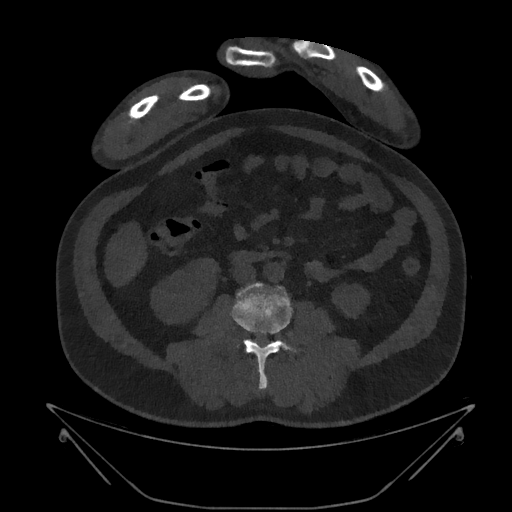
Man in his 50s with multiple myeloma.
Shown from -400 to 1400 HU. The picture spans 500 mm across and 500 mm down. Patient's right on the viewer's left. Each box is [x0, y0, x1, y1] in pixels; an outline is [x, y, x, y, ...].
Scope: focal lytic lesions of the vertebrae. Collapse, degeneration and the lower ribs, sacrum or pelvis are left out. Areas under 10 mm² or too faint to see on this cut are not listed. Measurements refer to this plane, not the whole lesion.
CT, axial slice, full field of view, virtual monoenergetic reconstruction at 40 keV; unenhanced low-dose dual-energy scan.
Region: lumbar spine.
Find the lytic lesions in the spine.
No lytic lesion was outlined on this cut.